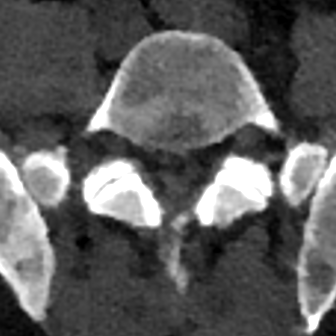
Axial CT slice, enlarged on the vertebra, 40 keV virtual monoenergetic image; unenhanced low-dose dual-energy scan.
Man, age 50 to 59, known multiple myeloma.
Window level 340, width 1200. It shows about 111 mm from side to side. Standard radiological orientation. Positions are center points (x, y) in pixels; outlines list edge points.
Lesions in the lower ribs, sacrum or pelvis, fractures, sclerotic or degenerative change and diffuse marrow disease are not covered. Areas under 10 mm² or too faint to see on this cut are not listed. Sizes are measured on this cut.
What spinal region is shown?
Region: lumbar spine.
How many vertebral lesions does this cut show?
No lytic lesion was outlined on this cut.